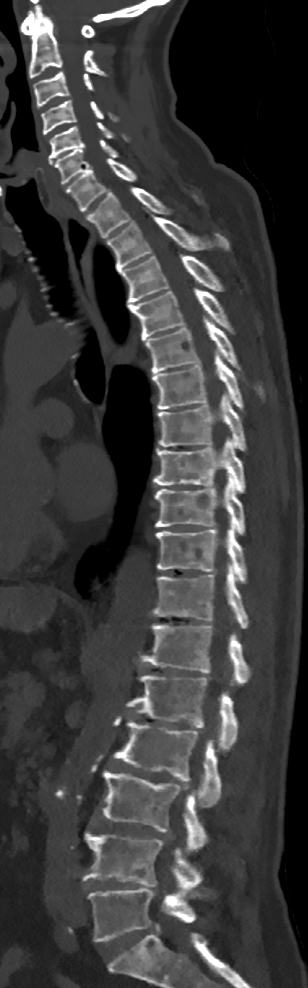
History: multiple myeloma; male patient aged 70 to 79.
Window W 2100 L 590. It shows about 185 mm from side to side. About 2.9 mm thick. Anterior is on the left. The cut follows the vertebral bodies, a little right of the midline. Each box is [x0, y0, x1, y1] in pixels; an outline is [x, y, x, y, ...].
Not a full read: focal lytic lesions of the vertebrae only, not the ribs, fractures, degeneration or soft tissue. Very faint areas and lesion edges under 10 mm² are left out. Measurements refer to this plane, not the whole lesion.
Sagittal reconstruction of a spine CT, monoenergetic 40 keV image; low-dose technique without contrast.
The image shows C1 to L5.
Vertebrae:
C1: [21, 11, 93, 37]
C2: [29, 11, 103, 77]
C3: [34, 72, 91, 106]
C4: [42, 101, 116, 133]
C5: [48, 123, 127, 163]
C6: [53, 141, 117, 184]
C7: [66, 159, 135, 211]
T1: [87, 188, 169, 237]
T2: [107, 218, 228, 271]
T3: [120, 256, 221, 302]
T4: [129, 290, 230, 339]
T5: [146, 318, 236, 372]
T6: [153, 353, 243, 408]
T7: [158, 395, 244, 450]
T8: [154, 441, 244, 493]
T9: [155, 476, 244, 534]
T10: [156, 528, 246, 582]
T11: [154, 568, 248, 628]
T12: [141, 624, 249, 685]
L1: [127, 676, 236, 750]
L2: [115, 722, 220, 806]
L3: [103, 772, 207, 849]
L4: [84, 834, 200, 894]
L5: [88, 889, 196, 940]
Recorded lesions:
0.7 x 0.5 cm focal lytic lesion, at [181, 341, 188, 351]. Focal lytic lesion, 0.9 x 0.8 cm, at [197, 494, 209, 508]. 0.6 x 0.3 cm focal lytic lesion, at [179, 542, 184, 550]. Focal lytic lesion, 0.7 x 0.5 cm, at [194, 547, 202, 558]. Focal lytic lesion, 0.7 x 0.6 cm, at [135, 868, 145, 877]. Focal lytic lesion, 0.9 x 0.6 cm, at [136, 892, 146, 905].
In all, six focal lytic lesions on this image.